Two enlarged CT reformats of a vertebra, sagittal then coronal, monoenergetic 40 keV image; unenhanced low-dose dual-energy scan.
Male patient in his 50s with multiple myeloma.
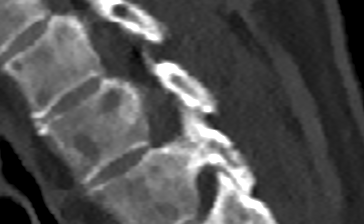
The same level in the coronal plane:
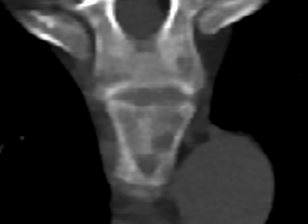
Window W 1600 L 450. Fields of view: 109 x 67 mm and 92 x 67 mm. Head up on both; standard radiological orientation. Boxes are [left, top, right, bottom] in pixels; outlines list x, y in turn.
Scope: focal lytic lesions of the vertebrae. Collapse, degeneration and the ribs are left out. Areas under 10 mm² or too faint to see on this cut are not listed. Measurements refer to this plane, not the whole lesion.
Thoracic spine.
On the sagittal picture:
Focal lytic lesion, 0.7 x 0.4 cm, seen as 2 separate areas, of which the first was measured, [29, 48, 50, 61] and [38, 91, 49, 105].
Focal lytic lesion, 1.0 x 0.6 cm, at [74, 132, 99, 161].
Focal lytic lesion, 0.8 x 0.5 cm, at [100, 90, 118, 113].
Focal lytic lesion, 0.7 x 0.5 cm, at [129, 178, 149, 201].
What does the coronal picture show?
Focal lytic lesion, 1.1 x 0.4 cm, at [94, 72, 130, 87].
Focal lytic lesion, 0.7 x 0.6 cm, seen as 2 separate areas, of which the first was measured, [138, 154, 157, 174] and [153, 132, 173, 151].